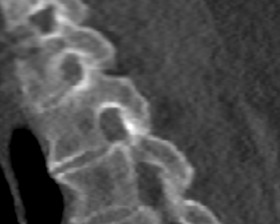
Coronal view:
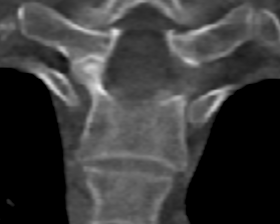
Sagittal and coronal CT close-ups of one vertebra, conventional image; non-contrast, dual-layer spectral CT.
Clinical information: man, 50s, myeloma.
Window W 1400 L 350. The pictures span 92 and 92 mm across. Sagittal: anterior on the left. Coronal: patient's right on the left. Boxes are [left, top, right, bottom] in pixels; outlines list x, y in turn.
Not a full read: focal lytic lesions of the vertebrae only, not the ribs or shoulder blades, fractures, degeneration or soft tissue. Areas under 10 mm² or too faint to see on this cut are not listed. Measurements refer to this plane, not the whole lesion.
The pictures show the cervical and thoracic spine.
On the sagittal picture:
4 x 3 mm lytic lesion, at [26, 47, 39, 57]. 9 x 6 mm lytic lesion, at [73, 108, 92, 134]. 9 x 5 mm lytic lesion, at [94, 169, 110, 194].
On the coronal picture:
Lytic lesion, 8 x 5 mm, at [90, 114, 107, 138].
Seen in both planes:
The lesion at [73, 108, 92, 134] (sagittal) is the one at [90, 114, 107, 138] (coronal): 6 mm front to back, 6 mm side to side, 9 mm tall.